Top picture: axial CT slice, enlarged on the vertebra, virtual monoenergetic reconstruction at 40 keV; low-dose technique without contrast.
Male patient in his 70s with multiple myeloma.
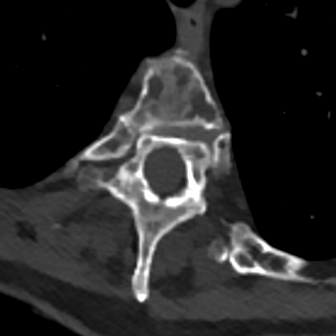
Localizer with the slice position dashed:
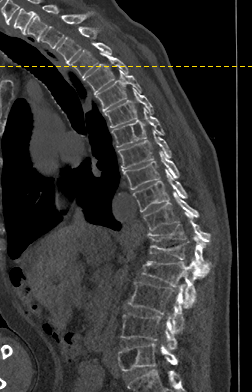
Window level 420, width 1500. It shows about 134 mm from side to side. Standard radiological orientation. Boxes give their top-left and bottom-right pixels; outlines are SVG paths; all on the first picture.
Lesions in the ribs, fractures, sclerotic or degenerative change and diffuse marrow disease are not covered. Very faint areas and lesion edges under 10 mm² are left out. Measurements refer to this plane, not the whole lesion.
The slice cuts parts of T3 and T4.
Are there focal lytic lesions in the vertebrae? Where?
[{"label": "focal lytic lesion", "size": "11 x 6 mm", "location": "x1=143 y1=77 x2=163 y2=102"},
{"label": "focal lytic lesion", "size": "14 x 10 mm", "location": "seen as 2 separate areas, of which the first was measured, outline M194 92H201L204 95L205 101L212 106L214 110L213 120H206L197 114L191 117L188 114L193 109L191 97Z and x1=174 y1=68 x2=187 y2=86"}]